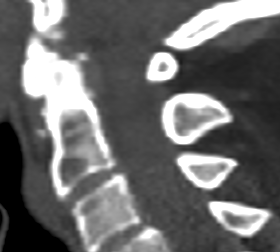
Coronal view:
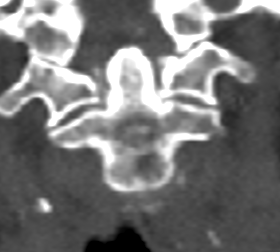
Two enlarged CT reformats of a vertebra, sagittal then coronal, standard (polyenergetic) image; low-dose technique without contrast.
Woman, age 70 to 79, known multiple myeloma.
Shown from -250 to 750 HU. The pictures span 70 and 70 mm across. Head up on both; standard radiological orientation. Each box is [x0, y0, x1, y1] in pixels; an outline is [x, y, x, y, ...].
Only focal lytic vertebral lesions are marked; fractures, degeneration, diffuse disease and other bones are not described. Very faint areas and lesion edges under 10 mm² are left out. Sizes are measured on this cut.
The pictures show the cervical spine.
The pictures are centered on C2. Also in view: C1, C3 and C4.
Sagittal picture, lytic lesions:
- Osteolytic lesion, 0.7 x 0.6 cm, at [61, 154, 83, 181].
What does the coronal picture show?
- Osteolytic lesion, 0.7 x 0.6 cm, at [134, 150, 158, 175].
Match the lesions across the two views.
The lesion at [61, 154, 83, 181] (sagittal) is the one at [134, 150, 158, 175] (coronal): 6 mm front to back, 6 mm side to side, 7 mm tall.